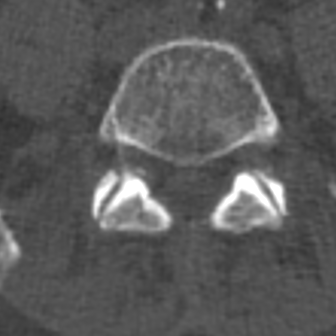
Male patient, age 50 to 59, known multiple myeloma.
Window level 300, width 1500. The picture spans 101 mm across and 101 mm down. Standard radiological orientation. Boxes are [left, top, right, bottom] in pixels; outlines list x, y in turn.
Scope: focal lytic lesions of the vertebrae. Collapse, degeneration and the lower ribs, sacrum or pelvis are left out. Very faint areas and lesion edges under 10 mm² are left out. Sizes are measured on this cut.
Spine CT, axial close-up, conventional image; unenhanced low-dose dual-energy scan.
The slice lies in the lumbar spine.
Vertebra: [100, 39, 279, 233].
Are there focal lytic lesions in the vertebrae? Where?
1.8 x 0.6 cm focal osteolytic lesion, outline [167, 136, 215, 136, 218, 142, 214, 150, 206, 154, 196, 151, 173, 154, 161, 150, 158, 146].
Summary: one focal osteolytic lesion.